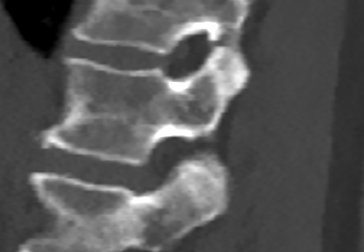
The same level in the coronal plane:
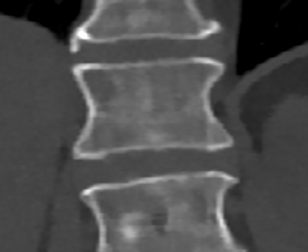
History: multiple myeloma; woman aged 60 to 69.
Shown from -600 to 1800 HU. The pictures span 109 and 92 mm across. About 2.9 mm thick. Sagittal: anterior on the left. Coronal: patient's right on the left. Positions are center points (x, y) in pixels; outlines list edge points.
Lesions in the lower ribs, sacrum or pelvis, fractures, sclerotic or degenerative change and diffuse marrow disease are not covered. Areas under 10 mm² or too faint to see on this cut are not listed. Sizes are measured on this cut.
Sagittal and coronal CT close-ups of one vertebra, virtual monoenergetic reconstruction at 40 keV; low-dose technique without contrast.
Region: thoracic and lumbar spine.
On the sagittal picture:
- 13 mm lytic lesion, at center (100, 91).
- 9 mm lytic lesion, at center (138, 100).
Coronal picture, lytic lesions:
13 mm lytic lesion, outline (92, 69) (102, 70) (115, 85) (115, 92) (106, 103) (107, 110) (103, 109) (104, 104) (92, 92) (83, 76).
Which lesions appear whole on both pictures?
The lesion at center (100, 91) (sagittal) is the one at center (99, 89) (coronal): 7 mm front to back, 10 mm side to side, 12 mm tall.